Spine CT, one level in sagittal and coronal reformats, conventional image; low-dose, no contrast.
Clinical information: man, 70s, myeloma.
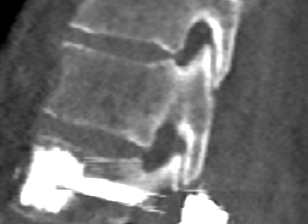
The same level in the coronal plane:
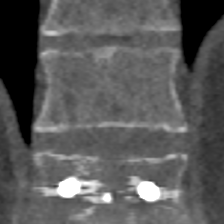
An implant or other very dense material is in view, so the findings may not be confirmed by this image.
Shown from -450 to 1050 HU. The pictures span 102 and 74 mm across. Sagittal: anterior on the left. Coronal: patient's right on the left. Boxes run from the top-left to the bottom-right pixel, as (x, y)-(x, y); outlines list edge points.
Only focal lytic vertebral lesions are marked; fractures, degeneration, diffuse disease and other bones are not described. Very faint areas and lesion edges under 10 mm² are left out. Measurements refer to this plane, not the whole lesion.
The pictures show the thoracic spine.
Centered on T11. Neighbors in view: T10 and T12.
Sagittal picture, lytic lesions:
Focal osteolytic lesion, 10 x 5 mm, at (99, 96)-(115, 124).
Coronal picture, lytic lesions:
Focal osteolytic lesion, 4 x 3 mm, at (105, 4)-(118, 13).
Focal osteolytic lesion, 6 x 4 mm, at (63, 93)-(74, 111).
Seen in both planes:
The lesion at (99, 96)-(115, 124) (sagittal) is the one at (63, 93)-(74, 111) (coronal): 5 mm front to back, 4 mm side to side, 9 mm tall.